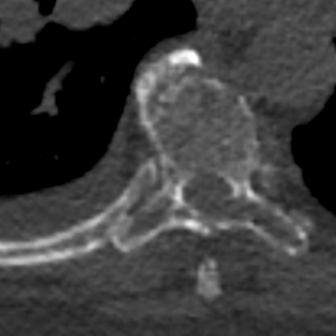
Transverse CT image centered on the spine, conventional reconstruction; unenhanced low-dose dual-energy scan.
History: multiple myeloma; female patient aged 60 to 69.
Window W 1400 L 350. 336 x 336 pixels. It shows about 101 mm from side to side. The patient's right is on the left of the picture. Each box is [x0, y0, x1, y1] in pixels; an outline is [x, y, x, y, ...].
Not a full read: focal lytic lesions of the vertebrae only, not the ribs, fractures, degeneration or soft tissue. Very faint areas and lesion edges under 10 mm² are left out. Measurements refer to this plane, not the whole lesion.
Thoracic spine.
Levels in the slice: T7 and T8.
T8 lies at [114, 50, 308, 254].
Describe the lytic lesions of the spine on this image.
- Focal lytic lesion, 1.0 x 0.6 cm, outline [180, 125, 193, 132, 190, 143, 182, 147, 163, 143, 163, 139].
- Focal lytic lesion, 0.9 x 0.5 cm, outline [203, 86, 213, 90, 217, 95, 216, 101, 204, 116, 204, 110, 199, 104].